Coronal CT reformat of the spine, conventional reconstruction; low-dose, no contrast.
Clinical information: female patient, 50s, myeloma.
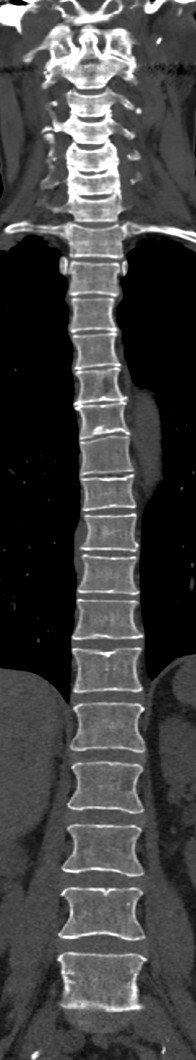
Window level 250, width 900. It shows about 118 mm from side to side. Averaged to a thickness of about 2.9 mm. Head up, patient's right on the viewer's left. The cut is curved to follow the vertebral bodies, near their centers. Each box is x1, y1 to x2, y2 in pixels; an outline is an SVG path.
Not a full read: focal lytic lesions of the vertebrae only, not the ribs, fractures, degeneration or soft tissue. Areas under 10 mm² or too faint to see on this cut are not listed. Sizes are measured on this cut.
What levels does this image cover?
Levels shown: C1 to L5.
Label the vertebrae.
C1: x1=24 y1=27 x2=134 y2=67
C2: x1=42 y1=31 x2=135 y2=87
C3: x1=49 y1=88 x2=139 y2=116
C4: x1=43 y1=114 x2=134 y2=143
C5: x1=46 y1=134 x2=139 y2=171
C6: x1=41 y1=163 x2=140 y2=194
C7: x1=39 y1=190 x2=124 y2=221
T1: x1=68 y1=224 x2=123 y2=258
T2: x1=70 y1=261 x2=119 y2=295
T3: x1=69 y1=298 x2=116 y2=331
T4: x1=73 y1=332 x2=119 y2=368
T5: x1=76 y1=368 x2=125 y2=403
T6: x1=76 y1=402 x2=128 y2=438
T7: x1=80 y1=436 x2=132 y2=473
T8: x1=81 y1=475 x2=135 y2=510
T9: x1=81 y1=513 x2=138 y2=550
T10: x1=78 y1=555 x2=138 y2=594
T11: x1=72 y1=599 x2=142 y2=639
T12: x1=73 y1=647 x2=142 y2=692
L1: x1=70 y1=703 x2=145 y2=752
L2: x1=68 y1=761 x2=144 y2=813
L3: x1=62 y1=825 x2=144 y2=875
L4: x1=58 y1=888 x2=145 y2=939
L5: x1=57 y1=952 x2=145 y2=1011
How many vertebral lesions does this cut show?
Five lytic lesions.
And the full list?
9 x 5 mm lytic lesion, at x1=103 y1=378 x2=111 y2=392.
5 x 4 mm lytic lesion, at x1=110 y1=408 x2=116 y2=416.
5 x 2 mm lytic lesion, at x1=116 y1=482 x2=119 y2=490.
6 x 3 mm lytic lesion, at x1=83 y1=615 x2=88 y2=624.
10 x 6 mm lytic lesion, at x1=122 y1=776 x2=131 y2=790; mean about 70 HU.